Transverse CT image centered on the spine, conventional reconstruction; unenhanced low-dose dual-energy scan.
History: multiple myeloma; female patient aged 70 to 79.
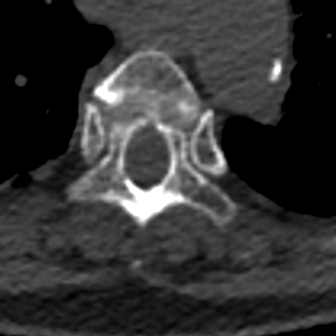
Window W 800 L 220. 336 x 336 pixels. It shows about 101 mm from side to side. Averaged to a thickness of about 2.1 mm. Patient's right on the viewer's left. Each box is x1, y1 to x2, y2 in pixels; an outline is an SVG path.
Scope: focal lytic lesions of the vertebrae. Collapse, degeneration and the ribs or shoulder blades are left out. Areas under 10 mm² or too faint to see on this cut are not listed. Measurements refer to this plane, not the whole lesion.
Region: thoracic spine.
The slice cuts parts of T3 and T4.
Lesions:
Focal osteolytic lesion, 0.5 x 0.4 cm, at x1=166 y1=74 x2=180 y2=89.
Total: one focal osteolytic lesion.